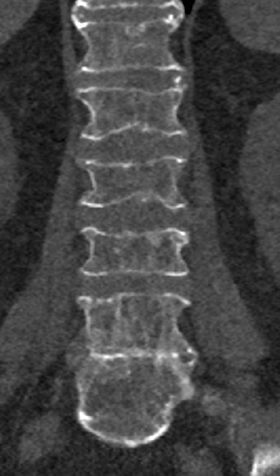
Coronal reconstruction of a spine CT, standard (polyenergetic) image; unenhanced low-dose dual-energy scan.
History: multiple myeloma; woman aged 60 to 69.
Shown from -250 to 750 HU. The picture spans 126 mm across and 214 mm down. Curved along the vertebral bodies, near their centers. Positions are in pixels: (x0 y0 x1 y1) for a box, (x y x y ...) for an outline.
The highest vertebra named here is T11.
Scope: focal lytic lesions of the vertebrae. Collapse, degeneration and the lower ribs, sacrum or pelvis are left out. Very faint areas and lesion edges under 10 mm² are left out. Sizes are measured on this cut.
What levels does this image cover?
Levels shown: T11 to L5.
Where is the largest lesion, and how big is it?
13 mm focal lytic lesion, outline (96 305 101 305 105 310 112 313 114 319 109 330 93 326 94 317 90 314 90 311); attenuation near 80 HU.
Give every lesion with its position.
6 mm focal lytic lesion, at (162 237 171 249).
13 mm focal lytic lesion, outline (96 305 101 305 105 310 112 313 114 319 109 330 93 326 94 317 90 314 90 311); attenuation near 80 HU.
11 mm focal lytic lesion, in 3 parts (size of the first), (137 299 159 316), (152 316 161 337) and (132 322 140 334); attenuation near 60 HU.